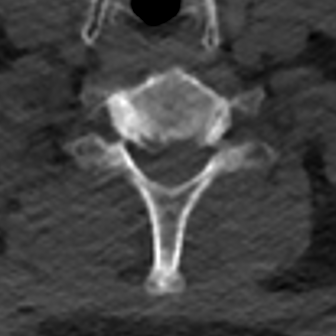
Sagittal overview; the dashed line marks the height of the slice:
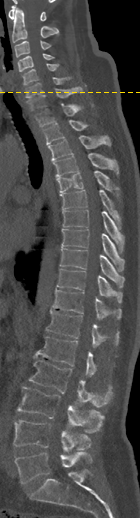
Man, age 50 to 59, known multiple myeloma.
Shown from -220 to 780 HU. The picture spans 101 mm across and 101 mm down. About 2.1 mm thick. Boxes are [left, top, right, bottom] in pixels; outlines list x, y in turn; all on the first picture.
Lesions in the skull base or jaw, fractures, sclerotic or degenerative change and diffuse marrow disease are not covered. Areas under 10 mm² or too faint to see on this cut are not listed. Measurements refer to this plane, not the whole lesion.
Top picture: spine CT, axial close-up, conventional image; low-dose, no contrast.
The slice cuts parts of C6 and C7.
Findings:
No focal lytic lesion is marked on this image.